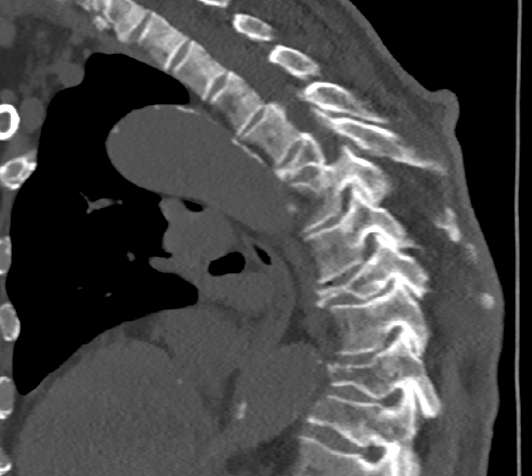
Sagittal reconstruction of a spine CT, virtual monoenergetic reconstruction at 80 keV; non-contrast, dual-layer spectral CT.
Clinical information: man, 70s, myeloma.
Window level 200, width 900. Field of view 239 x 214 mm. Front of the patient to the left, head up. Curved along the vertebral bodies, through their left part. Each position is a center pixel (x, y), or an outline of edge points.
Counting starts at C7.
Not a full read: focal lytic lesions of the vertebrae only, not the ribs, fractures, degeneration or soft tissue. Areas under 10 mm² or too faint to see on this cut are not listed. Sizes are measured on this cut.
Vertebrae in view: C7 to L1.
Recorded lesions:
Osteolytic lesion, 6 x 5 mm, at center (115, 14). Osteolytic lesion, 9 x 5 mm, at center (228, 103). Osteolytic lesion, 6 x 4 mm, at center (358, 283). Osteolytic lesion, 24 x 11 mm, outline (379, 361) (382, 365) (381, 369) (375, 369) (373, 372) (383, 381) (374, 382) (372, 386) (364, 384) (362, 376) (359, 376) (357, 379) (331, 379) (333, 373) (338, 370) (351, 372) (353, 369) (374, 368). 23 x 10 mm osteolytic lesion, at center (340, 411). Osteolytic lesion, partly shown, at center (312, 470).
Summary: six osteolytic lesions.